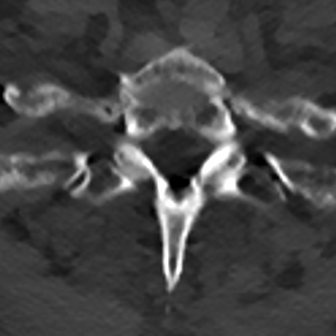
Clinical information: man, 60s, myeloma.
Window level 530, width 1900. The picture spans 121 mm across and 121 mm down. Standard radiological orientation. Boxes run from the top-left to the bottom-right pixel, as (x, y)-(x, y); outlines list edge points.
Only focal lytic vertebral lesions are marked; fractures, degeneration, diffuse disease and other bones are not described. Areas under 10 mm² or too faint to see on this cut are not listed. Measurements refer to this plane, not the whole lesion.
Axial CT slice, enlarged on the vertebra, virtual monoenergetic reconstruction at 40 keV; non-contrast, dual-layer spectral CT.
Region: cervical and thoracic spine.
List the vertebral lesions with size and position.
Focal lytic lesion, 6 by 5 mm, at (139, 108)-(156, 121). 9 by 6 mm focal lytic lesion, at (196, 103)-(216, 124).
Total: two focal lytic lesions. Largest: 9 by 6 mm.